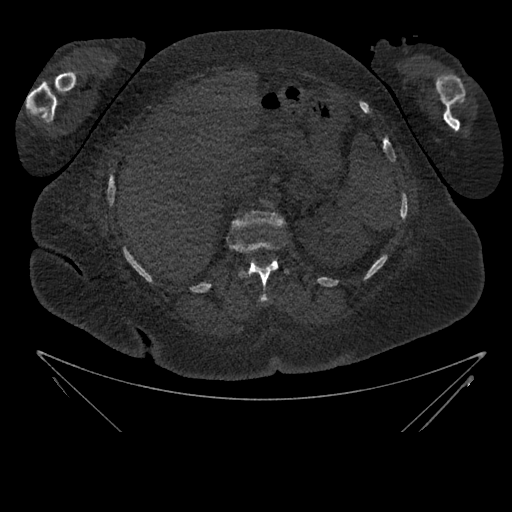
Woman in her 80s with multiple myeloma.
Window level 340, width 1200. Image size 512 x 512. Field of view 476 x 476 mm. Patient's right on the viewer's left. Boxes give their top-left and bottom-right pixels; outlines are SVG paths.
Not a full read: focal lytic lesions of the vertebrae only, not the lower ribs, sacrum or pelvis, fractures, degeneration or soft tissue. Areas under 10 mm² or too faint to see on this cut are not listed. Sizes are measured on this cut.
Transverse CT image of the body, standard (polyenergetic) image; unenhanced low-dose dual-energy scan.
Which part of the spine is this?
The slice lies in the lumbar spine.
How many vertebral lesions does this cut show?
No focal lytic lesion is marked on this image.